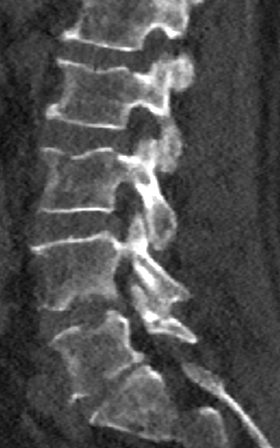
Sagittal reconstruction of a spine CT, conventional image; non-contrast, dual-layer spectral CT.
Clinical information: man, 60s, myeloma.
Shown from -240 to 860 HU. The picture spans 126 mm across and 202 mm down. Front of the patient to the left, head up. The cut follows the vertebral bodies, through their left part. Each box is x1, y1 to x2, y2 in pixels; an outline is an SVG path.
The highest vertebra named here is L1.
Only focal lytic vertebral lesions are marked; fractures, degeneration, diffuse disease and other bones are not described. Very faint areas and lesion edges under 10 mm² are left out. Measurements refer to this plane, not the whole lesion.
The image shows L1 to L5.
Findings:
[{"label": "lytic lesion", "size": "12 by 7 mm", "location": "x1=103 y1=24 x2=127 y2=41", "density": "mean about 60 HU"},
{"label": "lytic lesion", "size": "partly shown", "location": "x1=120 y1=0 x2=134 y2=19", "density": "mean about 40 HU"},
{"label": "lytic lesion", "size": "26 by 16 mm", "location": "outline M87 243H95V252L87 256L88 260H73L68 262L63 282L60 284L53 283L54 278L48 268L50 265L48 253L51 247L64 244Z", "density": "mean about 90 HU"}]